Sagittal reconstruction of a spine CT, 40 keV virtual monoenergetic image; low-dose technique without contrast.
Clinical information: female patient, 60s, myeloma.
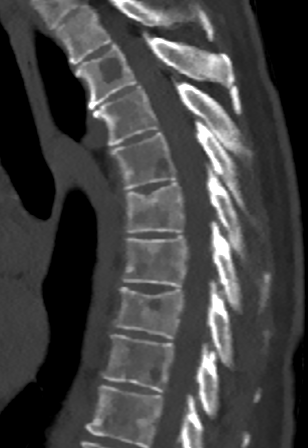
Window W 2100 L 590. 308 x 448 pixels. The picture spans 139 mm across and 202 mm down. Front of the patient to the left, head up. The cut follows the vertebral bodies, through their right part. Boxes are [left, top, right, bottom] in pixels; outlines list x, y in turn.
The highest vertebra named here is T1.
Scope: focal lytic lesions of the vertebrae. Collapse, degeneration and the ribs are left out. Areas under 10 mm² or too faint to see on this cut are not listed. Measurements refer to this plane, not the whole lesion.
Vertebrae in view: T1 to T10.
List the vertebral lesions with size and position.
[{"label": "focal osteolytic lesion", "size": "12 mm", "location": "[100, 58, 120, 82]"},
{"label": "focal osteolytic lesion", "size": "9 mm", "location": "[156, 158, 167, 176]"},
{"label": "focal osteolytic lesion", "size": "6 mm", "location": "[136, 262, 146, 274]"},
{"label": "focal osteolytic lesion", "size": "6 mm", "location": "[148, 299, 159, 310]"},
{"label": "focal osteolytic lesion", "size": "7 mm", "location": "[150, 367, 159, 381]"}]